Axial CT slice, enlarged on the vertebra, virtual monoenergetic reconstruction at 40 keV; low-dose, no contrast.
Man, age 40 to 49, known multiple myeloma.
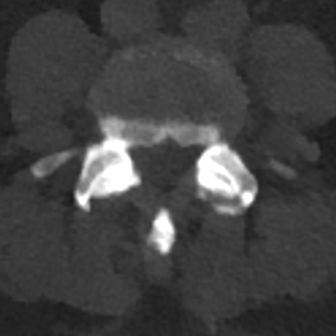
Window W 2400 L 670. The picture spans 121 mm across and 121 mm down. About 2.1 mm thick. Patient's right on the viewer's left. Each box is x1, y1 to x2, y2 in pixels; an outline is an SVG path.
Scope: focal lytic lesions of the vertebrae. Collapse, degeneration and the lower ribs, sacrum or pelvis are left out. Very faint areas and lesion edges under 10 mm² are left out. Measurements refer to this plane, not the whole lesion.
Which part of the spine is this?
Lumbar spine.
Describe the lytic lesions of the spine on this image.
No lytic lesion was outlined on this cut.